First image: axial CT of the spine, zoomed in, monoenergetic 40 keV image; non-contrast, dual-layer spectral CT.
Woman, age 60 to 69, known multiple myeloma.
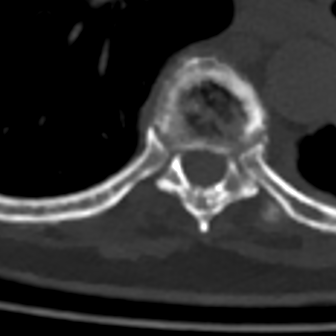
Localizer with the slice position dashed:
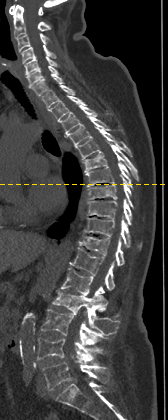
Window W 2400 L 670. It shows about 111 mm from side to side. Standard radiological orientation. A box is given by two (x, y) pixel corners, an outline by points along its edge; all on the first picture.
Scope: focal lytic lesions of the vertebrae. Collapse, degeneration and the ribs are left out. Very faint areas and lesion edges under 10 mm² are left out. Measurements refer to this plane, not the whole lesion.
Levels in the slice: T7 and T8.
T7 lies at (154, 55)-(264, 231).
Spine lesions on this image:
No lytic lesion is recorded on this cut.